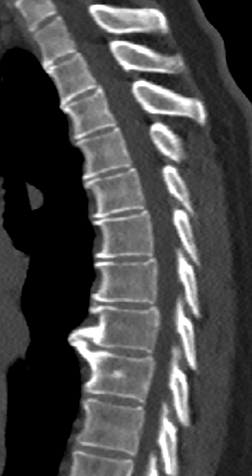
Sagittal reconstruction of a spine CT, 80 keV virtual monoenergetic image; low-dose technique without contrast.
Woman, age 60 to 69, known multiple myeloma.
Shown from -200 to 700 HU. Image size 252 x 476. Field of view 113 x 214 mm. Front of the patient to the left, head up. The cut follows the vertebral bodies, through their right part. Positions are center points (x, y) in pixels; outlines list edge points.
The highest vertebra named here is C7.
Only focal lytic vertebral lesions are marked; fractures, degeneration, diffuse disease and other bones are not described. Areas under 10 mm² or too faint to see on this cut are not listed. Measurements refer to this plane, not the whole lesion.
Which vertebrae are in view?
The image shows C7 to T11.
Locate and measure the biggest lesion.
- 0.4 x 0.3 cm focal lytic lesion, at center (95, 465).